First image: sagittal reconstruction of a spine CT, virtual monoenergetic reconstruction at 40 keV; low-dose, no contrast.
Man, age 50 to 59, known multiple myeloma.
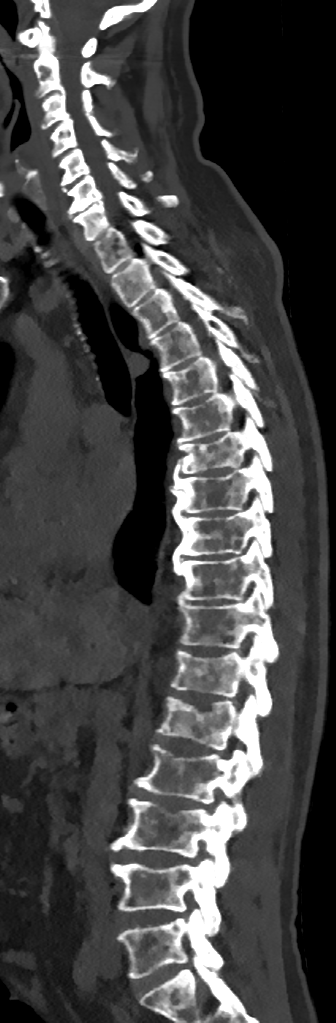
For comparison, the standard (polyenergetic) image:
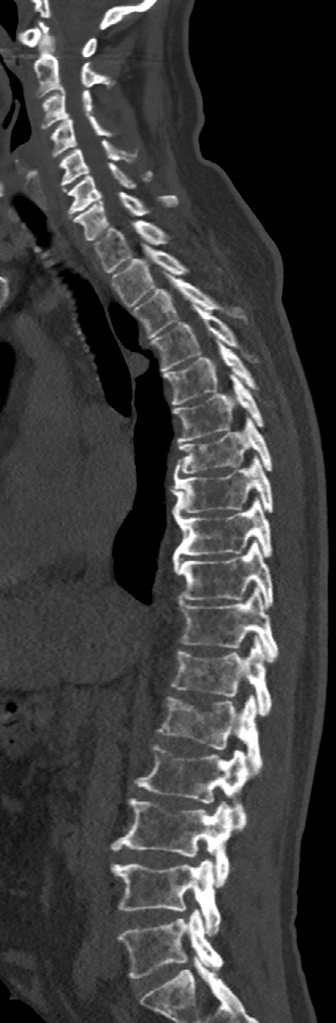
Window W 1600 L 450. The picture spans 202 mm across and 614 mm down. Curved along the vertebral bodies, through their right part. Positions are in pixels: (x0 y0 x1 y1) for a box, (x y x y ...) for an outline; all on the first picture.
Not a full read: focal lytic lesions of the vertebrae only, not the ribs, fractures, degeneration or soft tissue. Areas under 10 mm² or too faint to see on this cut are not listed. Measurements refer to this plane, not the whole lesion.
Vertebrae in view: C1 to L5.
Levels:
C1: (20 22 97 56); C2: (34 26 113 95); C3: (41 89 92 127); C4: (51 115 109 155); C5: (60 140 136 184); C6: (65 163 152 213); C7: (74 192 178 239); T1: (95 221 165 272); T2: (112 245 185 306); T3: (133 277 241 338); T4: (152 306 256 371); T5: (164 342 255 405); T6: (174 375 262 441); T7: (178 418 271 473); T8: (172 456 272 512); T9: (172 499 271 560); T10: (174 541 271 607); T11: (179 587 278 661); T12: (171 638 271 715); L1: (158 695 262 770); L2: (135 746 247 826); L3: (111 800 233 886); L4: (111 860 220 934); L5: (118 910 222 978)
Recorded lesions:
Focal lytic lesion, 0.9 x 0.6 cm, at (39 66 49 80).
Focal lytic lesion, 0.8 x 0.5 cm, at (112 238 119 251).
Focal lytic lesion, 0.9 x 0.4 cm, at (125 280 138 287).
Focal lytic lesion, 1.8 x 1.2 cm, outline (152 302 157 304 160 310 167 318 167 320 157 329 152 329 152 322 149 318 139 314 139 310 142 307 150 307).
Focal lytic lesion, 1.7 x 1.0 cm, at (166 331 182 358).
Focal lytic lesion, 0.6 x 0.3 cm, at (209 321 215 327).
Focal lytic lesion, 1.6 x 1.3 cm, outline (190 370 195 370 197 373 197 384 199 385 199 388 203 390 201 392 198 392 197 390 193 389 192 394 189 395 186 391 182 392 180 385 187 385 189 383 187 379 187 372).
Focal lytic lesion, 2.1 x 1.6 cm, at (187 404 220 431).
Focal lytic lesion, 0.7 x 0.5 cm, at (207 444 217 452).
Focal lytic lesion, 0.6 x 0.3 cm, at (207 460 214 467).
Focal lytic lesion, 0.7 x 0.4 cm, at (220 452 228 460).
Focal lytic lesion, 0.4 x 0.3 cm, at (225 439 230 445).
Focal lytic lesion, 2.4 x 1.7 cm, seen as 2 separate areas, of which the first was measured, (193 479 232 506) and (193 495 203 508).
Focal lytic lesion, 2.8 x 1.8 cm, seen as 2 separate areas, of which the first was measured, outline (203 521 216 521 221 525 222 528 227 528 231 531 239 527 241 528 240 530 243 532 243 535 238 536 235 532 230 533 230 548 220 547 217 550 210 550 206 547 204 541 211 539 215 541 222 540 225 535 221 527 214 529 209 533 205 533 199 527 199 523) and (234 540 241 549).
Focal lytic lesion, 3.3 x 2.0 cm, outline (239 558 241 560 241 566 247 575 241 577 241 582 238 586 235 588 224 586 225 583 232 583 235 579 234 576 231 576 228 580 221 580 220 577 215 577 213 579 214 595 203 594 202 588 205 584 201 578 202 571 200 570 195 577 193 568 206 564 222 564 228 567 228 573 232 573 237 568 237 559).
Focal lytic lesion, 2.7 x 2.0 cm, outline (201 609 225 609 225 617 234 620 233 628 226 629 225 634 232 635 233 640 230 642 220 641 220 631 227 628 223 623 218 623 216 625 216 631 211 635 206 633 201 635 198 639 193 637 201 628 197 618 198 612).
Focal lytic lesion, 2.1 x 0.9 cm, seen as 2 separate areas, of which the first was measured, (201 663 234 680) and (187 659 203 668).
Focal lytic lesion, 1.1 x 0.7 cm, at (192 726 208 737).
Focal lytic lesion, 3.8 x 2.0 cm, outline (161 761 171 761 168 767 176 770 176 774 184 772 185 762 203 761 214 768 214 778 207 782 195 782 190 793 183 792 180 784 177 786 177 792 172 792 169 791 167 786 157 787 152 779 163 767 160 765).
Focal lytic lesion, 2.6 x 2.2 cm, outline (149 808 155 808 162 813 168 820 167 824 169 826 177 826 177 838 172 839 169 843 143 845 152 842 156 836 156 833 152 829 158 821 155 818 148 819 147 817 144 822 141 821 141 814 146 813).
Focal lytic lesion, 0.6 x 0.2 cm, at (188 824 198 827).
Focal lytic lesion, 3.0 x 1.9 cm, seen as 2 separate areas, of which the first was measured, outline (134 873 140 874 144 879 148 878 147 873 156 876 166 874 167 876 165 879 168 883 167 892 153 893 147 897 137 896 134 899 136 905 128 905 132 896 131 877) and (176 871 188 884).
Focal lytic lesion, 2.6 x 2.2 cm, outline (149 931 157 940 155 945 151 947 154 952 156 953 158 948 163 946 168 946 168 948 163 953 157 952 155 956 156 960 152 962 153 964 143 972 139 972 137 965 142 962 136 959 134 955 134 948 128 937 137 943 139 939).